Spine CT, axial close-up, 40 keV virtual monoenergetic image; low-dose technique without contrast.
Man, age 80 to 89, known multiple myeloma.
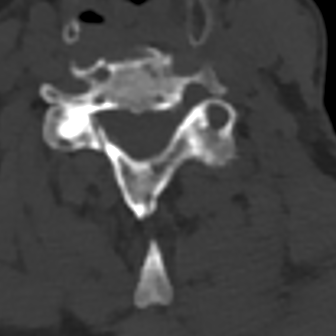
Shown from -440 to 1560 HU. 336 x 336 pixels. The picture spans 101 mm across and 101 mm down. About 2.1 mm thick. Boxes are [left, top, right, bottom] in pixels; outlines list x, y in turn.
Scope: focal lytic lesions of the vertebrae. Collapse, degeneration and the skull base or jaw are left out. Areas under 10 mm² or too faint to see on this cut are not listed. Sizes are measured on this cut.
The slice lies in the cervical spine.
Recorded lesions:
| Finding | Size | Location |
|---|---|---|
| focal osteolytic lesion | 0.4 x 0.3 cm | [95, 68, 107, 79] |
| focal osteolytic lesion | 0.7 x 0.6 cm | [209, 107, 227, 128] |